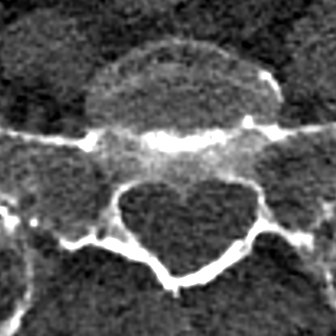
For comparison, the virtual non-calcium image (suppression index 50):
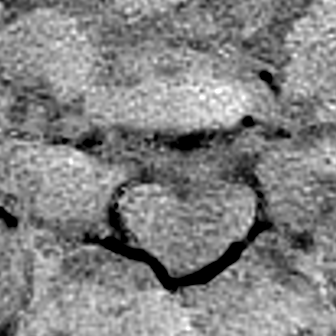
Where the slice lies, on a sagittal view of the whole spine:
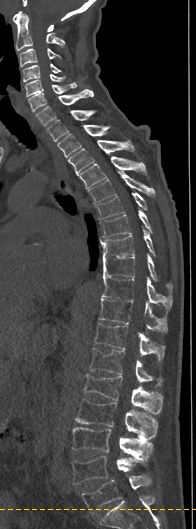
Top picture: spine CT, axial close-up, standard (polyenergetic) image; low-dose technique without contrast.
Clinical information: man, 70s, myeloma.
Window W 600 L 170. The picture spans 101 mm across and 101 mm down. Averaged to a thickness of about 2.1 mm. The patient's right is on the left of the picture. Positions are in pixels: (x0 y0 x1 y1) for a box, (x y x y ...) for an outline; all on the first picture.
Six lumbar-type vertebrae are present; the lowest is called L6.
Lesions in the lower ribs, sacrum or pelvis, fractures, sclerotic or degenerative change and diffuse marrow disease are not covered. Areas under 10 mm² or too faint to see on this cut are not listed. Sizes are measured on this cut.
This is L6.
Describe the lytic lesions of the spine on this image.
[{"label": "lytic lesion", "size": "6 x 5 mm", "location": "seen as 2 separate areas, of which the first was measured, (154 47 172 62) and (184 49 199 65)"}]